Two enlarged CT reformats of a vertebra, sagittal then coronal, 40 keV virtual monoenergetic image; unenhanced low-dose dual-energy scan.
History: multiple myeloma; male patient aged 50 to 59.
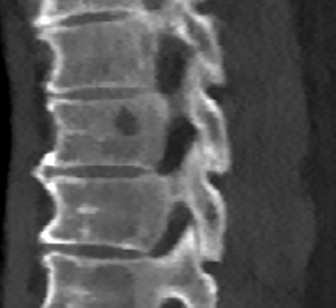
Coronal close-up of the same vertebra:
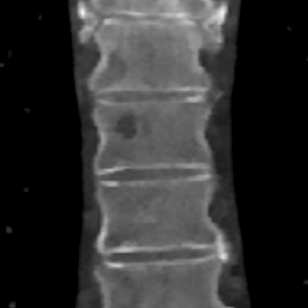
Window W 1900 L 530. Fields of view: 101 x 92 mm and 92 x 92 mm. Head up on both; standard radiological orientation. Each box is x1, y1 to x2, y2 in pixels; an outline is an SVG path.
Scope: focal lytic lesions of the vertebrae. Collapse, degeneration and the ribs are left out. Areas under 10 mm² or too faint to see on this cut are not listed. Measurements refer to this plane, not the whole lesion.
Thoracic spine.
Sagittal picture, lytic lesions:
- Partly shown focal lytic lesion, at x1=57 y1=0 x2=73 y2=10.
- 0.9 x 0.6 cm focal lytic lesion, at x1=115 y1=106 x2=137 y2=135.
- 1.3 x 0.6 cm focal lytic lesion, at x1=91 y1=266 x2=133 y2=285.
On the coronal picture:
0.8 x 0.6 cm focal lytic lesion, at x1=114 y1=113 x2=136 y2=138.
1.0 x 0.4 cm focal lytic lesion, at x1=107 y1=233 x2=138 y2=246.
1.4 x 0.6 cm focal lytic lesion, outline M104 271H123L124 276L133 278L136 285L142 288L141 300L137 304H132L131 290L112 282L110 276L103 275Z.
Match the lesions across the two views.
Sagittal x1=115 y1=106 x2=137 y2=135 matches coronal x1=114 y1=113 x2=136 y2=138; AP 7 mm, transverse 7 mm, craniocaudal 9 mm.
The lesion at x1=91 y1=266 x2=133 y2=285 (sagittal) is the one at x1=103 y1=271 x2=142 y2=304 (coronal): 13 mm front to back, 12 mm side to side, 10 mm tall.